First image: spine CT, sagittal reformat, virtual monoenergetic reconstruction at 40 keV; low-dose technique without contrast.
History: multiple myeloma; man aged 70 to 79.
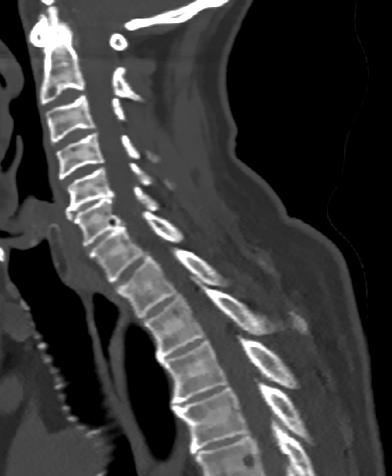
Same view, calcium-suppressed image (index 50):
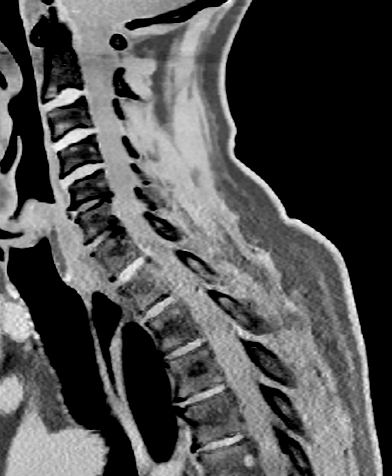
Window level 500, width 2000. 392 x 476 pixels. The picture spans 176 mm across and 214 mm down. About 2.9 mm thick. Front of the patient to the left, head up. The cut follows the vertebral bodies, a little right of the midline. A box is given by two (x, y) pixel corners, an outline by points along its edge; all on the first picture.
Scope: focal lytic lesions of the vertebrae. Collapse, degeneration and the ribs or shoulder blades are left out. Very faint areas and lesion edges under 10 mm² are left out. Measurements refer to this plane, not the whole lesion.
Vertebrae in view: C1 to T5.
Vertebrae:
C1: (29, 15)-(126, 49); C2: (40, 15)-(139, 103); C3: (47, 95)-(124, 142); C4: (57, 134)-(156, 178); C5: (66, 163)-(150, 218); C6: (72, 187)-(158, 245); C7: (90, 212)-(180, 282); T1: (118, 251)-(223, 316); T2: (146, 290)-(301, 360); T3: (162, 340)-(293, 403); T4: (175, 383)-(308, 451); T5: (196, 423)-(315, 475)
Recorded lesions:
Focal lytic lesion, 7 x 5 mm, at (243, 454)-(254, 468).
In all, one focal lytic lesion on this image.